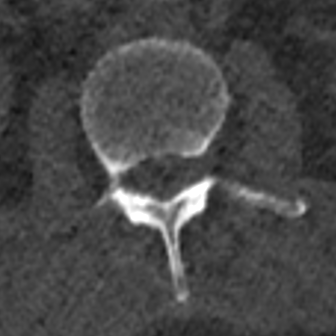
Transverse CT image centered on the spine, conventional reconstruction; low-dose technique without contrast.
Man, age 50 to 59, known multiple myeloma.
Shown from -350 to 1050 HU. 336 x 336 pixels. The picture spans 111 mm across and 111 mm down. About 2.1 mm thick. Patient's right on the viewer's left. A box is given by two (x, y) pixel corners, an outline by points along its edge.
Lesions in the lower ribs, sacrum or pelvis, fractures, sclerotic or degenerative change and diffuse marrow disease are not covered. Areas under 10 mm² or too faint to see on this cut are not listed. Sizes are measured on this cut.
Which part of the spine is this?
The slice lies in the lumbar spine.
Vertebra: (80, 37)-(304, 302).
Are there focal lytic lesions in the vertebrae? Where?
No lytic lesion was outlined on this cut.